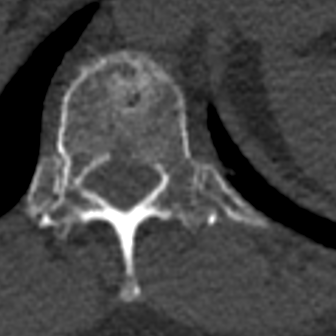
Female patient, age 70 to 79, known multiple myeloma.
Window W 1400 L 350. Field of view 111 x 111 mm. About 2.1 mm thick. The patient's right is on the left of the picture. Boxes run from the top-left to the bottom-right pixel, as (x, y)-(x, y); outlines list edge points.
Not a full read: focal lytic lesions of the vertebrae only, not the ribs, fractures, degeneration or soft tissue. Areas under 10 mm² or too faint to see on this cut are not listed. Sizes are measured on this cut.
Transverse CT image centered on the spine, conventional reconstruction; unenhanced low-dose dual-energy scan.
Thoracic spine.
The vertebra's cross-section is at (39, 51)-(215, 301).
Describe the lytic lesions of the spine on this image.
14 x 10 mm lytic lesion, outline (179, 172) (187, 173) (184, 181) (186, 196) (190, 199) (188, 204) (195, 207) (190, 211) (177, 202) (169, 205) (163, 204) (169, 193) (178, 188) (174, 184) (174, 179); about 30 HU inside.
Summary: one lytic lesion.